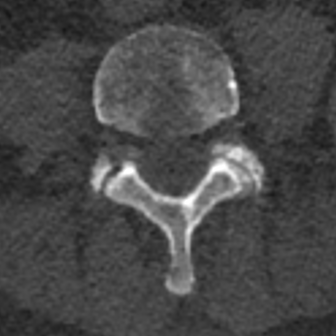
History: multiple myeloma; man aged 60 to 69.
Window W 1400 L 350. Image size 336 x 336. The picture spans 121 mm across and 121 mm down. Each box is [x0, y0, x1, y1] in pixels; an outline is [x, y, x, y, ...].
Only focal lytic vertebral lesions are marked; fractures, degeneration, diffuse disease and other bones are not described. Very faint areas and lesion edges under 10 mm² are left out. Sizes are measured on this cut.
Axial CT of the spine, zoomed in, standard (polyenergetic) image; low-dose, no contrast.
Lumbar spine.
Levels in the slice: L4 and L5.
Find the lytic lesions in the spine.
24 x 17 mm focal osteolytic lesion, outline [168, 74, 180, 77, 184, 86, 192, 92, 192, 97, 188, 99, 189, 105, 184, 111, 192, 121, 192, 126, 177, 131, 174, 136, 152, 136, 144, 126, 145, 118, 150, 115, 152, 88, 158, 83, 159, 77]; mean about 50 HU.
Summary: one focal osteolytic lesion.